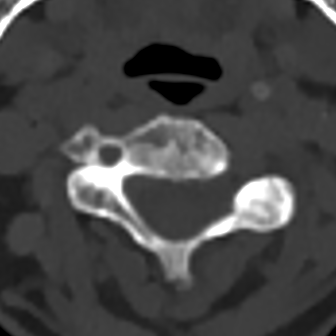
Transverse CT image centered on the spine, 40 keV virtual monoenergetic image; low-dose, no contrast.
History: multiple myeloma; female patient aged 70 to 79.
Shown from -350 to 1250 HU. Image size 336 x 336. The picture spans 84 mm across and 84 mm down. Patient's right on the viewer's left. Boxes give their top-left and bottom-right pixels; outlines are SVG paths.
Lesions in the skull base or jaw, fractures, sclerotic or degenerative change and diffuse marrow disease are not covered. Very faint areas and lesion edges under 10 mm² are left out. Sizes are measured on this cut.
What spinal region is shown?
The slice lies in the cervical spine.
Levels in the slice: C3 and C4.
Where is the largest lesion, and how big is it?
- 0.6 x 0.5 cm osteolytic lesion, at x1=143 y1=124 x2=163 y2=146.